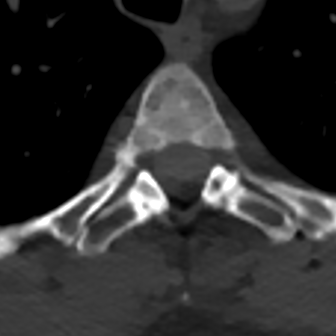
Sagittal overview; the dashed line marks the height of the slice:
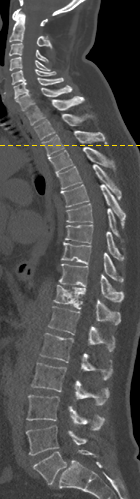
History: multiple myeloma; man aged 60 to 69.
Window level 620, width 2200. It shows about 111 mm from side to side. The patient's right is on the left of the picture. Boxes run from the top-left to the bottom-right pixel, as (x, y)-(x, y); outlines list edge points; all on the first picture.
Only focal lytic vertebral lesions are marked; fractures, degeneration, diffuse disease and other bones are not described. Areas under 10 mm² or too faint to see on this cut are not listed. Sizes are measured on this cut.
Top picture: spine CT, axial close-up, monoenergetic 40 keV image; unenhanced low-dose dual-energy scan.
The slice cuts parts of T3 and T4.
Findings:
No focal lytic lesion is marked on this image.